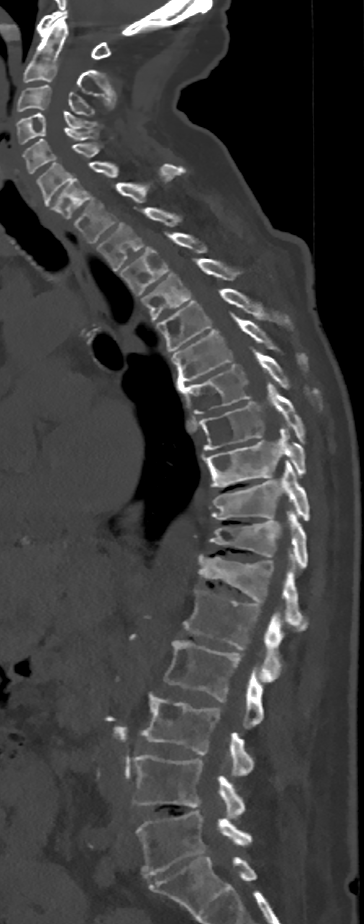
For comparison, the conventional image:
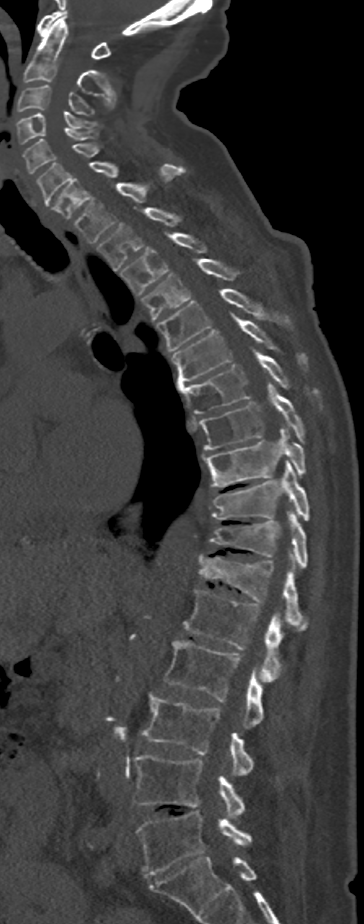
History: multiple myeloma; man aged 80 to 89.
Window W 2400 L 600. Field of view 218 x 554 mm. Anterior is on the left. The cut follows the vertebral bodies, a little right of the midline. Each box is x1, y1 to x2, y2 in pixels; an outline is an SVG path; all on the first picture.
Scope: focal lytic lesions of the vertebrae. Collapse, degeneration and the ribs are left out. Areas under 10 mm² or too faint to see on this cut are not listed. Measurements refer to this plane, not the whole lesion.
Top picture: sagittal reconstruction of a spine CT, monoenergetic 40 keV image; non-contrast, dual-layer spectral CT.
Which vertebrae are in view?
Levels shown: C1 to L5.
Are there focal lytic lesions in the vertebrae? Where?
9 x 5 mm osteolytic lesion, at x1=87 y1=80 x2=98 y2=90.
9 x 6 mm osteolytic lesion, at x1=33 y1=118 x2=42 y2=132.
5 x 3 mm osteolytic lesion, at x1=54 y1=179 x2=61 y2=183.
10 x 5 mm osteolytic lesion, at x1=61 y1=197 x2=69 y2=212.
7 x 5 mm osteolytic lesion, at x1=79 y1=217 x2=89 y2=228.
6 x 5 mm osteolytic lesion, at x1=104 y1=244 x2=112 y2=252.
5 x 3 mm osteolytic lesion, at x1=116 y1=252 x2=123 y2=257.
8 x 6 mm osteolytic lesion, at x1=137 y1=273 x2=149 y2=282.
11 x 8 mm osteolytic lesion, at x1=147 y1=256 x2=162 y2=268.
9 x 6 mm osteolytic lesion, at x1=150 y1=297 x2=164 y2=306.
12 x 9 mm osteolytic lesion, at x1=166 y1=318 x2=180 y2=336.
12 x 7 mm osteolytic lesion, at x1=181 y1=359 x2=195 y2=376.
18 x 13 mm osteolytic lesion, at x1=192 y1=387 x2=221 y2=410.
6 x 4 mm osteolytic lesion, at x1=243 y1=386 x2=250 y2=394.
19 x 15 mm osteolytic lesion, at x1=206 y1=417 x2=232 y2=445.
11 x 9 mm osteolytic lesion, at x1=214 y1=455 x2=229 y2=470.
10 x 5 mm osteolytic lesion, at x1=220 y1=531 x2=233 y2=540.
19 x 9 mm osteolytic lesion, at x1=170 y1=649 x2=187 y2=677.
13 x 9 mm osteolytic lesion, at x1=160 y1=704 x2=180 y2=719.
6 x 5 mm osteolytic lesion, at x1=150 y1=839 x2=157 y2=848.